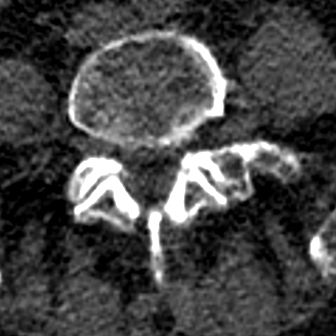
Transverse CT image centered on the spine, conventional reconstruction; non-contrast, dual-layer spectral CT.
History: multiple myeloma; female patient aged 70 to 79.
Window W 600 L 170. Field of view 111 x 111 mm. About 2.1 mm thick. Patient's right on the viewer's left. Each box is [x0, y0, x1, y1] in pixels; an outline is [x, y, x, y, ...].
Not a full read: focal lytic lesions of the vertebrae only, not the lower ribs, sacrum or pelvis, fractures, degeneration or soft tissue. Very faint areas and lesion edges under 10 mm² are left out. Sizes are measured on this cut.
Region: lumbar spine.
Vertebra: [69, 32, 225, 281].
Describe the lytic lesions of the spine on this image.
1.6 x 1.1 cm lytic lesion, outline [133, 101, 141, 111, 146, 103, 151, 107, 154, 106, 156, 113, 165, 119, 169, 126, 166, 132, 162, 135, 152, 133, 135, 135, 134, 131, 139, 123, 131, 122, 131, 113, 127, 109].
In all, one lytic lesion on this image.